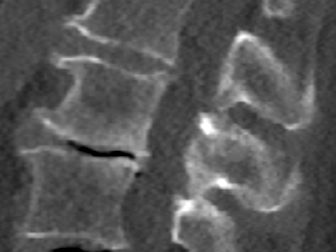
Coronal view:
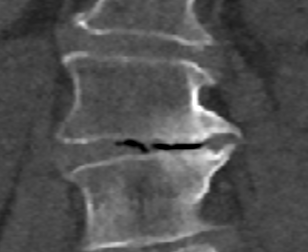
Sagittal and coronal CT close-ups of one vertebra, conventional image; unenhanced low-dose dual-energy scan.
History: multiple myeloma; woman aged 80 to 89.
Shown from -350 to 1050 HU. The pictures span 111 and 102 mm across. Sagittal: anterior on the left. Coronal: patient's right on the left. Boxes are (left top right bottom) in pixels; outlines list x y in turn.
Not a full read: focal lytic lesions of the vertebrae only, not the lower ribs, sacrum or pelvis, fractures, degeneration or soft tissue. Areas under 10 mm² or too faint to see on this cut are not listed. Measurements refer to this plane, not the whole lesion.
Region: thoracic and lumbar spine.
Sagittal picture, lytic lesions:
Osteolytic lesion, 16 mm, at (81 93 128 112).
Osteolytic lesion, 7 mm, at (53 191 72 204).
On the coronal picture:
- Osteolytic lesion, 14 mm, at (144 86 186 105).
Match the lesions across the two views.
Sagittal (81 93 128 112) matches coronal (144 86 186 105); AP 16 mm, transverse 14 mm, craniocaudal 6 mm.